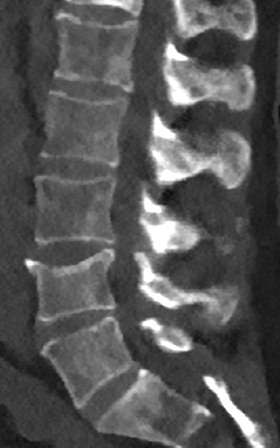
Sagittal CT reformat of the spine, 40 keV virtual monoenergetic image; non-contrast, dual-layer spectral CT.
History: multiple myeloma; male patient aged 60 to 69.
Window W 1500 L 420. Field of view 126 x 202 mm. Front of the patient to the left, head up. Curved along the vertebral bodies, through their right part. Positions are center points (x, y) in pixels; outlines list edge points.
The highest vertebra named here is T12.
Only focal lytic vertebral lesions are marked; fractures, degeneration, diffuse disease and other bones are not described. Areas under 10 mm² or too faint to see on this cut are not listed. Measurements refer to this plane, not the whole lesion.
Vertebrae in view: T12 to L5.
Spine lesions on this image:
- 5 x 3 mm lytic lesion, at center (45, 187).
- 6 x 4 mm lytic lesion, at center (100, 295).
- 8 x 5 mm lytic lesion, at center (106, 349).